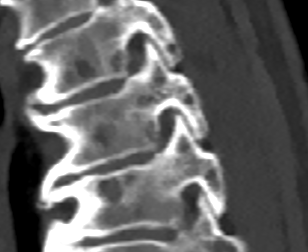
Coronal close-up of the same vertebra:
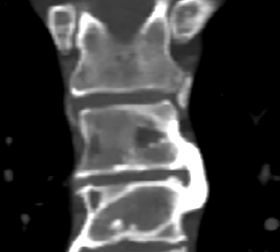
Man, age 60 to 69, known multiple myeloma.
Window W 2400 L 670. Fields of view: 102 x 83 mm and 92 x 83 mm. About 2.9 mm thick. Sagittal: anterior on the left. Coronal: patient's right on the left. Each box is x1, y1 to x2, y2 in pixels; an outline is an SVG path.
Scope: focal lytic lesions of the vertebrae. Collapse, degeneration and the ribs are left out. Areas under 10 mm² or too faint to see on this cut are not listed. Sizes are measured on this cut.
Two enlarged CT reformats of a vertebra, sagittal then coronal, 40 keV virtual monoenergetic image; low-dose technique without contrast.
Region: thoracic spine.
Centered on T6. Neighbors in view: T4, T5, T7 and T8.
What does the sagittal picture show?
Focal osteolytic lesion, 8 x 5 mm, at x1=75 y1=59 x2=94 y2=77. Focal osteolytic lesion, 5 x 2 mm, at x1=111 y1=55 x2=118 y2=70. 9 x 7 mm focal osteolytic lesion, at x1=92 y1=125 x2=114 y2=146.
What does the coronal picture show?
7 x 4 mm focal osteolytic lesion, at x1=87 y1=136 x2=98 y2=156. Focal osteolytic lesion, 9 x 7 mm, at x1=135 y1=128 x2=160 y2=151.
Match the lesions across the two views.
Sagittal x1=92 y1=125 x2=114 y2=146 matches coronal x1=87 y1=136 x2=98 y2=156; AP 7 mm, transverse 4 mm, craniocaudal 7 mm.